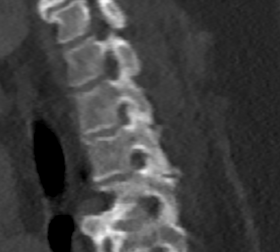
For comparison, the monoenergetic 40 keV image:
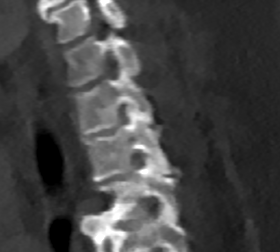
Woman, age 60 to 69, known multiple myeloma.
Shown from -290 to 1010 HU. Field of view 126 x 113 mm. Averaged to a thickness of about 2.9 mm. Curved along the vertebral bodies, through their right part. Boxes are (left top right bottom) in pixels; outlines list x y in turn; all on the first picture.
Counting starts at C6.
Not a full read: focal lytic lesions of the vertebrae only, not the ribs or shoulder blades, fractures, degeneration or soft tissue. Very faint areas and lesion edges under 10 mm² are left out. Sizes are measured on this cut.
Top picture: sagittal reconstruction of a spine CT, monoenergetic 80 keV image; unenhanced low-dose dual-energy scan.
Vertebrae in view: C6 to T5.
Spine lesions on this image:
No focal lytic lesion is marked on this image.